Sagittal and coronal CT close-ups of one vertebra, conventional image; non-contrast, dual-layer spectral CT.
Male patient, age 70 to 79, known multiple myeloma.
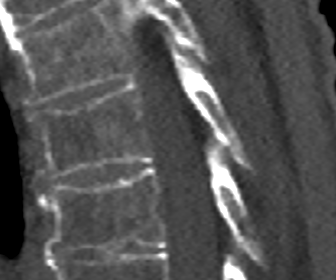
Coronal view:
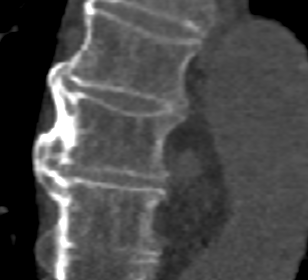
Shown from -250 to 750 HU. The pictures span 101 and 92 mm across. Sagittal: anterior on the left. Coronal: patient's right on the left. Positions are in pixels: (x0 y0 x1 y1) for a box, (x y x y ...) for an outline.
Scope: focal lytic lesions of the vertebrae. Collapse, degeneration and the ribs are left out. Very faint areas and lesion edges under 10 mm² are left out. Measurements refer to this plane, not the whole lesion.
Region: thoracic spine.
Centered on T7. Also in view: T5, T6, T8 and T9.
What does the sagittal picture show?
[{"label": "focal lytic lesion", "size": "13 mm", "location": "(51 120 93 149)", "density": "mean about 20 HU"},
{"label": "focal lytic lesion", "size": "11 mm", "location": "outline (85 195 97 204 90 213 93 224 88 231 74 225 72 209 62 208 73 201 84 202 87 199)", "density": "mean about 20 HU"}]
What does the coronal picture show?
[{"label": "focal lytic lesion", "size": "13 mm", "location": "outline (97 19 103 22 103 26 118 42 118 55 108 55 107 50 101 48 104 40 94 36 94 22)", "density": "mean about 30 HU"},
{"label": "focal lytic lesion", "size": "8 mm", "location": "in 2 parts (size of the first), (116 117 138 144) and (96 109 114 135)"},
{"label": "focal lytic lesion", "size": "11 mm", "location": "in 2 parts (size of the first), (91 203 109 237) and (121 205 140 216)"},
{"label": "focal lytic lesion", "size": "partly shown", "location": "(68 261 124 279)", "density": "mean about 20 HU"}]